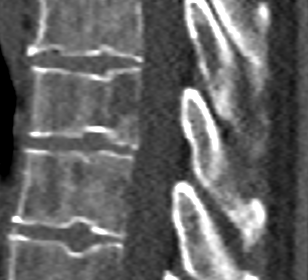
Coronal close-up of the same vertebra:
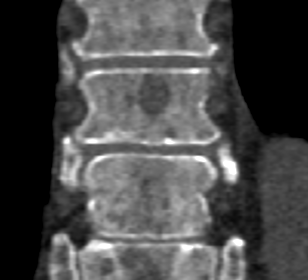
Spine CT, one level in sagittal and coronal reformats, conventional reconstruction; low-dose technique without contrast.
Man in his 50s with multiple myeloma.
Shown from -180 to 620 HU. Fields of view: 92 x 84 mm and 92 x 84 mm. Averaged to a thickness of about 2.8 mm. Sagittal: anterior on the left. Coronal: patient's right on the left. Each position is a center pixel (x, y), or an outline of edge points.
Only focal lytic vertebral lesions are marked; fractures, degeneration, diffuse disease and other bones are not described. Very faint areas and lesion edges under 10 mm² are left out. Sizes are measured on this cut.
The pictures show the thoracic spine.
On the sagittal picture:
14 by 4 mm focal osteolytic lesion, outline (199, 26) (208, 27) (214, 39) (218, 63) (213, 71) (206, 65) (206, 51) (200, 40); attenuation near 60 HU. Focal osteolytic lesion, 16 by 8 mm, at center (122, 99); attenuation near 50 HU. Partly shown focal osteolytic lesion, at center (107, 271).
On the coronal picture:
Focal osteolytic lesion, 13 by 9 mm, at center (154, 95); attenuation near 60 HU. 6 by 5 mm focal osteolytic lesion, at center (127, 258).
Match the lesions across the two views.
The lesion at center (122, 99) (sagittal) is the one at center (154, 95) (coronal): 9 mm front to back, 10 mm side to side, 15 mm tall.